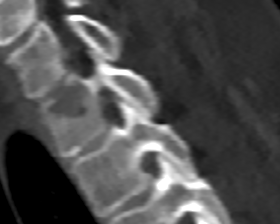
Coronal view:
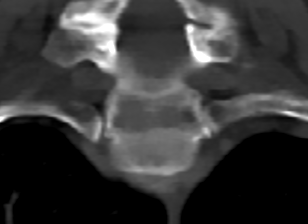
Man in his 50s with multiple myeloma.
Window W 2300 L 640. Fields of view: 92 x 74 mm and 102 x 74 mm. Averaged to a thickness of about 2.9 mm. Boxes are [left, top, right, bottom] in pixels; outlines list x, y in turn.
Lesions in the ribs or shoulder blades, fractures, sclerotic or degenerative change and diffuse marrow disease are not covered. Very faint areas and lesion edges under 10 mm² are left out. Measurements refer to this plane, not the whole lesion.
Two enlarged CT reformats of a vertebra, sagittal then coronal, 40 keV virtual monoenergetic image; low-dose, no contrast.
Cervical and thoracic spine.
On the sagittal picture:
- Focal lytic lesion, 13 x 10 mm, at [49, 86, 84, 116].
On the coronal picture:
- Focal lytic lesion, 27 x 10 mm, at [113, 100, 195, 130].
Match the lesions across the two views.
The lesion at [49, 86, 84, 116] (sagittal) is the one at [113, 100, 195, 130] (coronal): 12 mm front to back, 27 mm side to side, 10 mm tall.